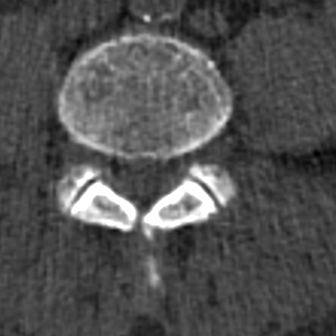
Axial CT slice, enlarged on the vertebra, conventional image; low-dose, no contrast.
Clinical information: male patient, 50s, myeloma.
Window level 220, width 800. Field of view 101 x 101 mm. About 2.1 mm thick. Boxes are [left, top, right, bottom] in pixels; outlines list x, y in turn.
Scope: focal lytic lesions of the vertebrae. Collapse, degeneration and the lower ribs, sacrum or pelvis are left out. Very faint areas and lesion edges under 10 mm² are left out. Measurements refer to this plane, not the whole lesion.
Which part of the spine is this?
The slice lies in the lumbar spine.
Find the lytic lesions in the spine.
No focal lytic lesion is marked on this image.